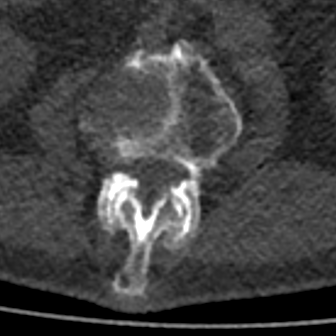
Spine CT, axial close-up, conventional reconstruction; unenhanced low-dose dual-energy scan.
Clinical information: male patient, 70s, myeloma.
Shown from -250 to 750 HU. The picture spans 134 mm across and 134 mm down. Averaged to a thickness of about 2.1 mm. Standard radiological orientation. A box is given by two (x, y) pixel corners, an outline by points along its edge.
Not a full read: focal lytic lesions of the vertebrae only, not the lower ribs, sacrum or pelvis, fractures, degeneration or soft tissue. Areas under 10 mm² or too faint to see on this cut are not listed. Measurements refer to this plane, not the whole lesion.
Region: lumbar spine.
The slice cuts parts of L1 and L2.
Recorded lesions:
| Label | Size on this cut | Position |
|---|---|---|
| osteolytic lesion | 4 x 3 mm | (120, 276)-(129, 285) |
| osteolytic lesion | 23 x 11 mm, attenuation near -10 HU | (188, 99)-(216, 155) |
| osteolytic lesion | 7 x 3 mm | (193, 81)-(209, 90) |